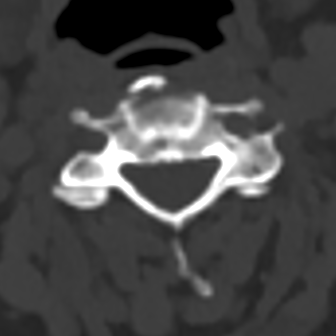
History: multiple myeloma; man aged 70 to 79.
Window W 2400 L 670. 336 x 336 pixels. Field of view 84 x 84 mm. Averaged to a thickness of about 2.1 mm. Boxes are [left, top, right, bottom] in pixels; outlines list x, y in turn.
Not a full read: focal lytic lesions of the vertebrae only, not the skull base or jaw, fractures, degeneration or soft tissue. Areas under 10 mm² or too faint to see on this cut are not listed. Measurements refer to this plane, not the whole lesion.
Transverse CT image centered on the spine, 40 keV virtual monoenergetic image; non-contrast, dual-layer spectral CT.
Region: cervical spine.
Levels in the slice: C3 and C4.
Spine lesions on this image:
No focal lytic lesion is marked on this image.